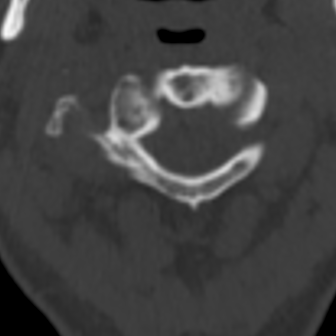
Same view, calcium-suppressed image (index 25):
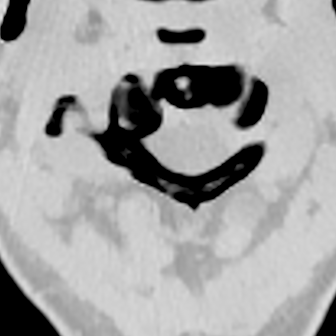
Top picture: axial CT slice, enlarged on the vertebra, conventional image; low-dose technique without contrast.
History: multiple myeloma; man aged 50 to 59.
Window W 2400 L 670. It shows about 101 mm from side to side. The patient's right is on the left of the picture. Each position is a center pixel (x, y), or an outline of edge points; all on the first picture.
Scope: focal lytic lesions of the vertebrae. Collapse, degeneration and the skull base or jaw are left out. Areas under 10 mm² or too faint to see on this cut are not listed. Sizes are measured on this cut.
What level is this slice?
The slice cuts parts of C1 and C2.
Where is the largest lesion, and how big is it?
No focal lytic lesion is marked on this image.